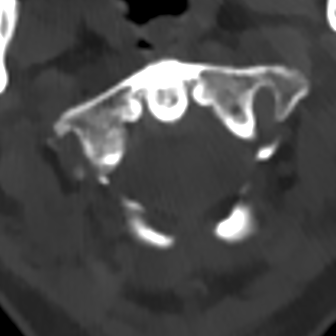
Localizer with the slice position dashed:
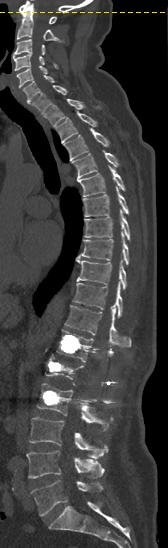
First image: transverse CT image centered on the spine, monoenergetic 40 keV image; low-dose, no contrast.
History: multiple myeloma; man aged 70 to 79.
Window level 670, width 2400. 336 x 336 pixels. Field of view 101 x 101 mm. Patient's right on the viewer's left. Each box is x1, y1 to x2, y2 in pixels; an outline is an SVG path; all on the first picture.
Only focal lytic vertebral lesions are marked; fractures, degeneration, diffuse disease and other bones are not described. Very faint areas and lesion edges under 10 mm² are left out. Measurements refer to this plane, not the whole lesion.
The slice cuts parts of C1 and C2.
Recorded lesions:
No lytic lesion is recorded on this cut.